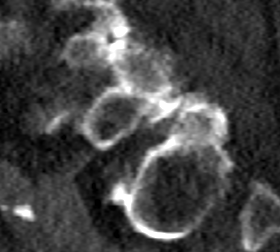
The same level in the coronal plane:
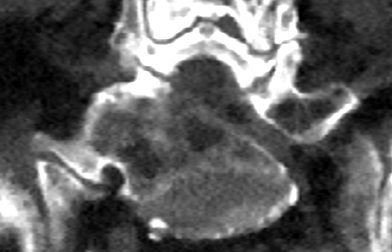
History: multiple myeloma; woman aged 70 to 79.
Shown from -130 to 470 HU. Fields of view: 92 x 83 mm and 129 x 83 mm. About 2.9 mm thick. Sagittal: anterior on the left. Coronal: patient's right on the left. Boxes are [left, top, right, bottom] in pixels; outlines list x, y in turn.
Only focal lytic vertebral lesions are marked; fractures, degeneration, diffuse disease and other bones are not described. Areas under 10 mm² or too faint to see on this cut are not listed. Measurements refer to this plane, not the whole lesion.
Sagittal and coronal CT close-ups of one vertebra, 80 keV virtual monoenergetic image; unenhanced low-dose dual-energy scan.
Region: lumbar spine.
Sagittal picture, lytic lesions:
16 by 9 mm focal osteolytic lesion, at [98, 98, 134, 139].
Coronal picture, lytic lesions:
14 by 9 mm focal osteolytic lesion, at [121, 139, 160, 177]. 14 by 10 mm focal osteolytic lesion, at [184, 119, 224, 150]. 20 by 10 mm focal osteolytic lesion, at [274, 99, 333, 130].
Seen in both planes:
Sagittal [98, 98, 134, 139] matches coronal [274, 99, 333, 130].